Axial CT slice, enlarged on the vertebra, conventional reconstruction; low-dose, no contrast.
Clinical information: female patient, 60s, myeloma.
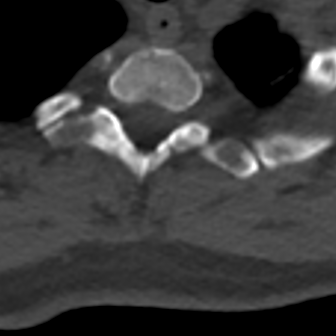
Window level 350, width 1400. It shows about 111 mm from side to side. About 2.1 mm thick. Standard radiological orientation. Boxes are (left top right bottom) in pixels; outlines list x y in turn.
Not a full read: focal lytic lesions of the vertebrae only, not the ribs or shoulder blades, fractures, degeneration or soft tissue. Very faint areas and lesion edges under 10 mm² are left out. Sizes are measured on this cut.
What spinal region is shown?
Thoracic spine.
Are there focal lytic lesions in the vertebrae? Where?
No focal lytic lesion is marked on this image.